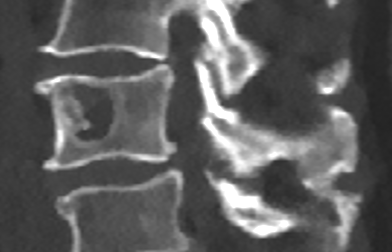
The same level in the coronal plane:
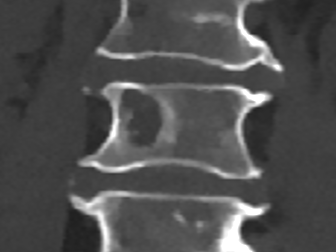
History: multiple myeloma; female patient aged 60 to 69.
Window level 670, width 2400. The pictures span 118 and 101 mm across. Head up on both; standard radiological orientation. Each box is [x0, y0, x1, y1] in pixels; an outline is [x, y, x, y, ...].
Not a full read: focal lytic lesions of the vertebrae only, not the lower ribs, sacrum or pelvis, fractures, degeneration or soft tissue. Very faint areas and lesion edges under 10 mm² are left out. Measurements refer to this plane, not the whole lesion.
Two enlarged CT reformats of a vertebra, sagittal then coronal, monoenergetic 40 keV image; low-dose technique without contrast.
Region: lumbar spine.
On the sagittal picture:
Focal osteolytic lesion, 18 x 11 mm, at [75, 84, 112, 139]. Focal osteolytic lesion, 5 x 4 mm, at [78, 208, 94, 221].
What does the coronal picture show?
Partly shown focal osteolytic lesion, at [127, 0, 146, 20]. Focal osteolytic lesion, 18 x 11 mm, at [121, 89, 161, 146].
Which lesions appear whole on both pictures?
Sagittal [75, 84, 112, 139] matches coronal [121, 89, 161, 146]; AP 11 mm, transverse 12 mm, craniocaudal 17 mm.